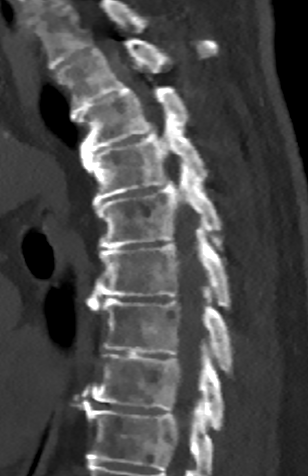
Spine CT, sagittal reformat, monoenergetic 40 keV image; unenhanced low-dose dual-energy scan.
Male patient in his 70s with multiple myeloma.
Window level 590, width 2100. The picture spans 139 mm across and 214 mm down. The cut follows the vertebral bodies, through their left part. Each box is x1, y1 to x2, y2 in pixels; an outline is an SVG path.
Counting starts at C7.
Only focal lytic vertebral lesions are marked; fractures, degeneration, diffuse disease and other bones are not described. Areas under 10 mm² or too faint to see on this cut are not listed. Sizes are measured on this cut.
Vertebrae in view: C7 to T10.
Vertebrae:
C7: x1=20 y1=0 x2=63 y2=23; T1: x1=36 y1=0 x2=145 y2=68; T2: x1=57 y1=38 x2=216 y2=114; T3: x1=77 y1=87 x2=187 y2=155; T4: x1=82 y1=116 x2=206 y2=203; T5: x1=95 y1=164 x2=222 y2=248; T6: x1=88 y1=227 x2=228 y2=307; T7: x1=91 y1=288 x2=230 y2=371; T8: x1=84 y1=346 x2=224 y2=429; T9: x1=82 y1=401 x2=211 y2=475; T10: x1=88 y1=464 x2=195 y2=475
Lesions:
Osteolytic lesion, 12 x 5 mm, at x1=47 y1=16 x2=68 y2=32. 7 x 4 mm osteolytic lesion, at x1=113 y1=98 x2=122 y2=112. Osteolytic lesion, 6 x 4 mm, at x1=112 y1=152 x2=120 y2=164. Osteolytic lesion, 7 x 5 mm, seen as 3 separate areas, of which the first was measured, x1=125 y1=203 x2=135 y2=218, x1=123 y1=226 x2=140 y2=235 and x1=138 y1=202 x2=150 y2=216. Osteolytic lesion, 6 x 5 mm, at x1=113 y1=330 x2=124 y2=343. 9 x 6 mm osteolytic lesion, at x1=114 y1=307 x2=128 y2=325. Osteolytic lesion, 8 x 7 mm, at x1=145 y1=368 x2=161 y2=383. 14 x 7 mm osteolytic lesion, outline M117 416L122 420V427L114 435L115 444L111 447L105 438V431L112 427L114 418Z. Osteolytic lesion, 4 x 3 mm, at x1=145 y1=455 x2=152 y2=462.
Summary: nine osteolytic lesions. The largest measures 14 x 7 mm.